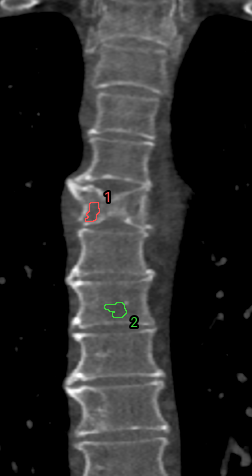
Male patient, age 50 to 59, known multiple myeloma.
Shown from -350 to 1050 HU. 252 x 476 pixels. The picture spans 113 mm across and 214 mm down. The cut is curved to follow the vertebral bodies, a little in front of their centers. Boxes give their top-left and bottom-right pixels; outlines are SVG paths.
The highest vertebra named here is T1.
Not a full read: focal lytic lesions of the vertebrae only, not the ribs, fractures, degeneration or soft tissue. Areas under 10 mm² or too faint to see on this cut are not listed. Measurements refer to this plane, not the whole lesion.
Spine CT, coronal reformat, standard (polyenergetic) image; low-dose, no contrast.
Vertebrae in view: T1 to T10.
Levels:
T1: x1=97 y1=0 x2=176 y2=46
T2: x1=91 y1=44 x2=167 y2=93
T3: x1=90 y1=92 x2=158 y2=138
T4: x1=73 y1=137 x2=153 y2=186
T5: x1=68 y1=185 x2=149 y2=228
T6: x1=69 y1=229 x2=152 y2=277
T7: x1=70 y1=277 x2=154 y2=328
T8: x1=66 y1=329 x2=162 y2=382
T9: x1=66 y1=380 x2=167 y2=435
T10: x1=77 y1=438 x2=167 y2=475
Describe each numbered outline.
1. Osteolytic lesion, 9 x 5 mm, at x1=86 y1=203 x2=98 y2=220.
2. 10 x 6 mm osteolytic lesion, at x1=105 y1=303 x2=125 y2=316.